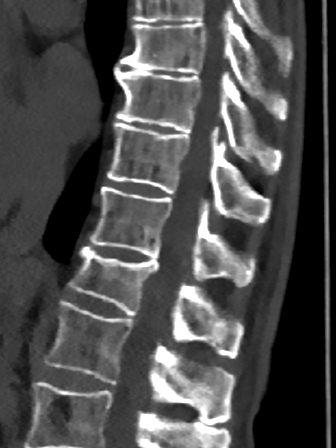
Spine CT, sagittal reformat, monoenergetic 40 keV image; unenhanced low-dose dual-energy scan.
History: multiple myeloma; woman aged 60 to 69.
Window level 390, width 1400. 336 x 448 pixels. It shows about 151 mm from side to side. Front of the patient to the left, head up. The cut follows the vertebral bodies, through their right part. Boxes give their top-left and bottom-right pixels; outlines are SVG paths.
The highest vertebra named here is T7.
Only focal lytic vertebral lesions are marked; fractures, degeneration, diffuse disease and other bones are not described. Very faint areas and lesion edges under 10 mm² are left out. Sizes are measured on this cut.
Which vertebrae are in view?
Vertebrae in view: T7 to L2.
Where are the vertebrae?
T7: x1=135 y1=0 x2=289 y2=61
T8: x1=122 y1=14 x2=286 y2=119
T9: x1=114 y1=71 x2=280 y2=173
T10: x1=107 y1=124 x2=270 y2=223
T11: x1=90 y1=188 x2=254 y2=285
T12: x1=69 y1=247 x2=243 y2=357
L1: x1=45 y1=302 x2=234 y2=423
L2: x1=25 y1=383 x2=230 y2=447
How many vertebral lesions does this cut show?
Twelve lytic lesions.
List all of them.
Partly shown lytic lesion, in 3 parts, x1=142 y1=0 x2=154 y2=16, x1=159 y1=0 x2=165 y2=12 and x1=171 y1=3 x2=180 y2=14.
12 x 7 mm lytic lesion, at x1=148 y1=33 x2=163 y2=58.
6 x 4 mm lytic lesion, at x1=180 y1=54 x2=189 y2=66.
14 x 5 mm lytic lesion, in 2 parts (size of the first), x1=136 y1=86 x2=152 y2=113 and x1=158 y1=99 x2=165 y2=109.
21 x 6 mm lytic lesion, outline M125 131H128V139L124 146L126 148L132 147V153L130 155L132 160V173L130 176L121 175L120 173L123 167L124 171L127 170L126 166L128 163L123 161L120 157Z.
6 x 4 mm lytic lesion, at x1=142 y1=144 x2=150 y2=155.
20 x 7 mm lytic lesion, outline M119 198H122L124 203L121 207V217H113L115 221L113 228L106 236L107 239H104L102 232L106 225L105 216L114 208L117 199Z.
5 x 2 mm lytic lesion, at x1=149 y1=239 x2=154 y2=249.
9 x 5 mm lytic lesion, at x1=86 y1=272 x2=98 y2=290.
9 x 7 mm lytic lesion, in 2 parts (size of the first), x1=78 y1=343 x2=95 y2=357 and x1=90 y1=355 x2=97 y2=369.
4 x 3 mm lytic lesion, at x1=36 y1=436 x2=43 y2=444.
18 x 12 mm lytic lesion, outline M60 396H66L70 404L69 420L66 422L67 435L60 434L54 428L55 426L49 417L50 412L44 406L48 405L53 398Z.